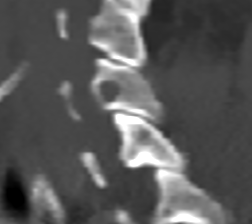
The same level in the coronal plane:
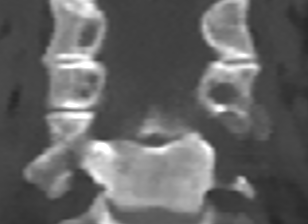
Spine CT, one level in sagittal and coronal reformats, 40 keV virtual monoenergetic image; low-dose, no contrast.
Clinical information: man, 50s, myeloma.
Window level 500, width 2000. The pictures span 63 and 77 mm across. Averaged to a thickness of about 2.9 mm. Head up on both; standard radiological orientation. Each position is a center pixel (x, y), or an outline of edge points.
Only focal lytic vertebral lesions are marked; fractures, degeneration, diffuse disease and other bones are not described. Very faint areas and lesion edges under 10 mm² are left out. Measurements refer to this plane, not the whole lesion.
Region: cervical spine.
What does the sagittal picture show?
5 x 4 mm focal osteolytic lesion, at center (109, 91).
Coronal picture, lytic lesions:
6 x 4 mm focal osteolytic lesion, at center (222, 93).
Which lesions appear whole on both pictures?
The lesion at center (109, 91) (sagittal) is the one at center (222, 93) (coronal): 5 mm front to back, 6 mm side to side, 4 mm tall.